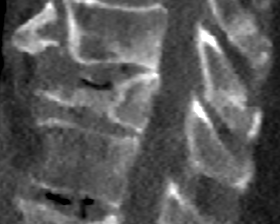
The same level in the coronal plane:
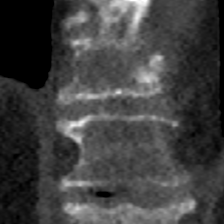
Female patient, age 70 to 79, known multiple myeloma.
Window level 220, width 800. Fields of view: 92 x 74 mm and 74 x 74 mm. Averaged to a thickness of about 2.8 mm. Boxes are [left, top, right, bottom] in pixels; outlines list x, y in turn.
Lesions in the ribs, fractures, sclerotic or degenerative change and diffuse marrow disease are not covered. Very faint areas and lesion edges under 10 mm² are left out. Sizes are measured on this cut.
Two enlarged CT reformats of a vertebra, sagittal then coronal, monoenergetic 80 keV image; low-dose technique without contrast.
Thoracic and lumbar spine.
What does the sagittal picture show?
10 x 8 mm focal lytic lesion, outline [56, 74, 80, 74, 81, 82, 85, 85, 75, 88, 69, 98, 64, 98, 61, 94, 64, 87, 54, 82]. 13 x 3 mm focal lytic lesion, at [92, 74, 130, 84].
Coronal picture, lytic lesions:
19 x 9 mm focal lytic lesion, outline [85, 66, 132, 66, 135, 70, 129, 73, 129, 77, 134, 80, 134, 85, 109, 87, 95, 93, 79, 81, 79, 71].
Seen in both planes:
Sagittal [54, 74, 85, 98] matches coronal [79, 66, 135, 93]; AP 10 mm, transverse 19 mm, craniocaudal 9 mm.